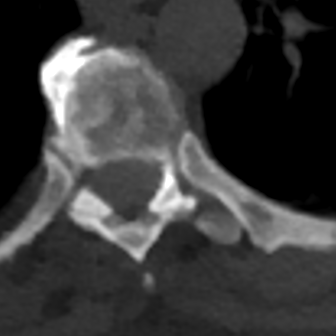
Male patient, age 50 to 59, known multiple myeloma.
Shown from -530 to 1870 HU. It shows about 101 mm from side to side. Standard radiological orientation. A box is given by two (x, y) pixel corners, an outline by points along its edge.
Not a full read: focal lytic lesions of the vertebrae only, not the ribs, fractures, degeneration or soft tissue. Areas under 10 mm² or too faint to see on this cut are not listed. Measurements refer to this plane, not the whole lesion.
Transverse CT image centered on the spine, 40 keV virtual monoenergetic image; non-contrast, dual-layer spectral CT.
Region: thoracic spine.
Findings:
No lytic lesion was outlined on this cut.